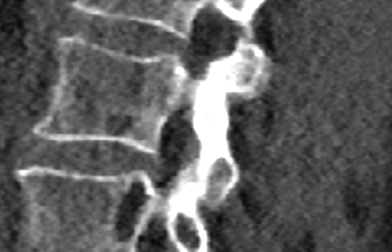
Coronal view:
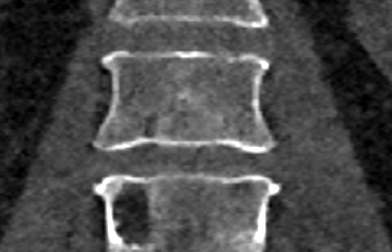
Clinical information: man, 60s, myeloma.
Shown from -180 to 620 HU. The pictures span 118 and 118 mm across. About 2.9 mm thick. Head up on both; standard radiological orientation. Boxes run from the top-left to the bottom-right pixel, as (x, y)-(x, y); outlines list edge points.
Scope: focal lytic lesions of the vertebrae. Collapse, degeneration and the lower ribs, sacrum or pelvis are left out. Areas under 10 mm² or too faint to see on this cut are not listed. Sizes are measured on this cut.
Two enlarged CT reformats of a vertebra, sagittal then coronal, conventional image; low-dose technique without contrast.
The pictures show the lumbar spine.
Centered on L2. Neighbors in view: L1 and L3.
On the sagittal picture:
Osteolytic lesion, 8 x 5 mm, outline (110, 116) (129, 116) (130, 126) (122, 133) (110, 133) (106, 124).
Osteolytic lesion, 19 x 7 mm, seen as 2 separate areas, of which the first was measured, outline (136, 182) (140, 183) (143, 189) (143, 202) (134, 213) (132, 234) (126, 241) (120, 241) (115, 227) (118, 207) (122, 197) and outline (180, 223) (188, 226) (199, 240) (194, 247) (182, 241) (177, 234) (177, 226).
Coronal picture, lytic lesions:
- Osteolytic lesion, 6 x 3 mm, at (145, 117)-(154, 136).
- Osteolytic lesion, 18 x 10 mm, outline (133, 186) (137, 186) (147, 199) (147, 220) (150, 230) (147, 239) (140, 244) (126, 242) (125, 236) (119, 233) (121, 222) (116, 218) (116, 200).
- Osteolytic lesion, 7 x 4 mm, at (230, 183)-(251, 196).
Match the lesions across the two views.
The lesion at (106, 116)-(130, 133) (sagittal) is the one at (145, 117)-(154, 136) (coronal): 7 mm front to back, 3 mm side to side, 6 mm tall.